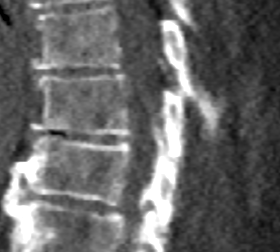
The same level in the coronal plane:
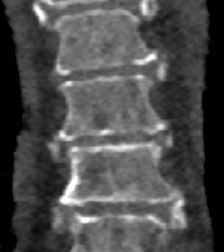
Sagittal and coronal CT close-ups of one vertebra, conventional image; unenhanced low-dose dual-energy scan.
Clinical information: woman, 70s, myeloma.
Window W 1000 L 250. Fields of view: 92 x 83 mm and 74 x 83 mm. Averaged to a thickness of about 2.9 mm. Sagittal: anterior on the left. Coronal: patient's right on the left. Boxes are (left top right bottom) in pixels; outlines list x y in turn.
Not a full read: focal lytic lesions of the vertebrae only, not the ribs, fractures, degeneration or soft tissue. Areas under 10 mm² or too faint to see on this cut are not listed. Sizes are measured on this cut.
Region: thoracic spine.
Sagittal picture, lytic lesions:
[{"label": "lytic lesion", "size": "6 mm", "location": "(93 110 109 128)"},
{"label": "lytic lesion", "size": "10 mm", "location": "(45 169 72 190)"},
{"label": "lytic lesion", "size": "12 mm", "location": "(87 153 109 184)"},
{"label": "lytic lesion", "size": "partly shown", "location": "(50 211 90 251)"}]
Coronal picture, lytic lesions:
[{"label": "lytic lesion", "size": "6 mm", "location": "(92 112 106 127)"},
{"label": "lytic lesion", "size": "12 mm", "location": "(81 154 114 189)"},
{"label": "lytic lesion", "size": "7 mm", "location": "(75 229 89 249)"},
{"label": "lytic lesion", "size": "partly shown", "location": "(140 229 162 251)"}]
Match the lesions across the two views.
Sagittal (93 110 109 128) matches coronal (92 112 106 127); AP 5 mm, transverse 5 mm, craniocaudal 6 mm.
The lesion at (87 153 109 184) (sagittal) is the one at (81 154 114 189) (coronal): 7 mm front to back, 11 mm side to side, 12 mm tall.